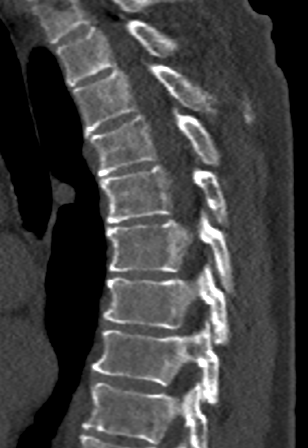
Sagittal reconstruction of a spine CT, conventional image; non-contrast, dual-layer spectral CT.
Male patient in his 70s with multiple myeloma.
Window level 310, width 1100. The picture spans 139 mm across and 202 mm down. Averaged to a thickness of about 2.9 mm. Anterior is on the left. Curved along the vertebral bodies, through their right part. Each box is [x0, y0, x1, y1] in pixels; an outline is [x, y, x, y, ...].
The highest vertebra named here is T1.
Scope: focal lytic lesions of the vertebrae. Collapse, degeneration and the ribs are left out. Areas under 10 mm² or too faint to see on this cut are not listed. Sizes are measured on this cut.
The image shows T1 to T10.
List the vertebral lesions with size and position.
- Osteolytic lesion, partly visible, at [52, 0, 70, 11].
- Osteolytic lesion, 4 x 3 mm, at [102, 139, 111, 146].